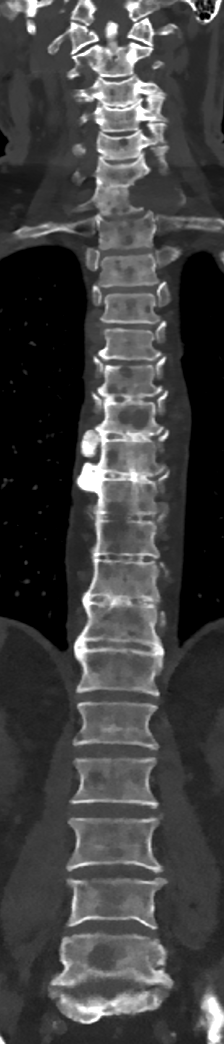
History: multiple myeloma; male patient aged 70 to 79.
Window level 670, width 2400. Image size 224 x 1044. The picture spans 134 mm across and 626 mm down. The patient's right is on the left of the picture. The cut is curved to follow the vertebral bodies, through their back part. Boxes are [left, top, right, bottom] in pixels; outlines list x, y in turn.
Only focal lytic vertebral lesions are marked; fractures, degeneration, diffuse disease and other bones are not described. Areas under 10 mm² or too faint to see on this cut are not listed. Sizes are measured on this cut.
Coronal CT reformat of the spine, 40 keV virtual monoenergetic image; unenhanced low-dose dual-energy scan.
The image shows C1 to L5.
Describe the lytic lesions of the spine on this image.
Osteolytic lesion, 8 by 5 mm, at [106, 58, 116, 70]. Osteolytic lesion, 7 by 3 mm, at [110, 90, 114, 100]. Osteolytic lesion, 6 by 5 mm, at [118, 139, 128, 146]. Osteolytic lesion, 8 by 4 mm, at [124, 170, 134, 180]. 4 by 3 mm osteolytic lesion, at [111, 208, 117, 213]. Osteolytic lesion, 20 by 14 mm, at [129, 177, 152, 208]. Osteolytic lesion, 5 by 3 mm, at [126, 236, 131, 242]. Osteolytic lesion, 5 by 4 mm, at [125, 266, 133, 273]. 9 by 6 mm osteolytic lesion, at [126, 298, 135, 311]. 4 by 3 mm osteolytic lesion, at [145, 306, 149, 312]. Osteolytic lesion, 8 by 6 mm, in 2 parts (size of the first), [120, 367, 131, 377] and [108, 385, 117, 392]. 19 by 12 mm osteolytic lesion, at [118, 409, 148, 428]. Osteolytic lesion, 9 by 6 mm, at [107, 450, 117, 464]. Osteolytic lesion, 11 by 7 mm, at [107, 502, 124, 513]. Osteolytic lesion, 5 by 3 mm, at [139, 503, 144, 510]. Osteolytic lesion, 4 by 3 mm, at [146, 485, 151, 491]. Osteolytic lesion, 21 by 15 mm, in 2 parts (size of the first), [102, 520, 128, 552] and [137, 531, 143, 537]. 13 by 8 mm osteolytic lesion, at [89, 653, 108, 671]. 5 by 3 mm osteolytic lesion, at [76, 734, 81, 741]. 7 by 6 mm osteolytic lesion, at [91, 775, 100, 785]. Osteolytic lesion, 18 by 15 mm, at [88, 945, 113, 970].
Summary: 21 osteolytic lesions.